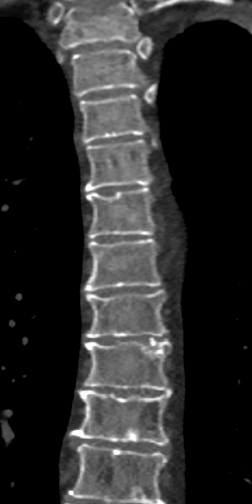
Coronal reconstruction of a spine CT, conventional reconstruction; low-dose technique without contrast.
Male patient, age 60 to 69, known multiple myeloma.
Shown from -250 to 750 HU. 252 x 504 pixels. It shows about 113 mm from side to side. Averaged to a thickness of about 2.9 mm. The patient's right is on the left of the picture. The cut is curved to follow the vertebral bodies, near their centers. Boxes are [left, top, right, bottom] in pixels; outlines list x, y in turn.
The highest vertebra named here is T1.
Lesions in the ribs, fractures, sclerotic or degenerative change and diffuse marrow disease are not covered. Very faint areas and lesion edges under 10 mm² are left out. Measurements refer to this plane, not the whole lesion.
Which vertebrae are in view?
Levels shown: T1 to T10.
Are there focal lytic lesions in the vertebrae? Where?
4 mm focal osteolytic lesion, at [111, 157, 117, 165].
12 mm focal osteolytic lesion, at [95, 398, 103, 423].
13 mm focal osteolytic lesion, at [138, 403, 157, 426].
10 mm focal osteolytic lesion, at [100, 465, 112, 486].